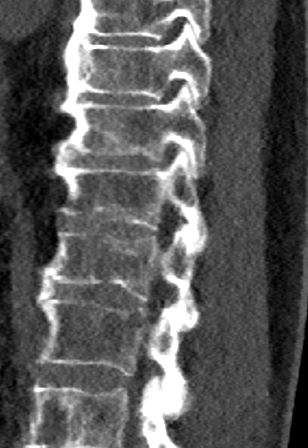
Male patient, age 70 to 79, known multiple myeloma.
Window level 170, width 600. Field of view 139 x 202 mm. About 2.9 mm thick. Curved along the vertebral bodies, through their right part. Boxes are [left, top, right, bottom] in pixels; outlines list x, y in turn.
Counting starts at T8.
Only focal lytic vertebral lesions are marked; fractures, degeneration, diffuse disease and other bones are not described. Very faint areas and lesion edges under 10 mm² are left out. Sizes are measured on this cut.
Sagittal reconstruction of a spine CT, monoenergetic 80 keV image; low-dose, no contrast.
Levels shown: T8 to L2.
Levels:
T8: [76, 0, 210, 41]; T9: [64, 23, 211, 106]; T10: [58, 87, 204, 176]; T11: [56, 153, 207, 249]; T12: [41, 225, 198, 328]; L1: [39, 299, 187, 416]; L2: [25, 377, 178, 447]
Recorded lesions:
Osteolytic lesion, 4 x 3 mm, at [116, 6, 124, 14]. Osteolytic lesion, partly shown, outline [137, 0, 151, 0, 154, 5, 160, 2, 175, 2, 176, 6, 171, 11, 167, 12, 165, 16, 156, 18, 149, 24, 141, 25, 136, 15, 136, 8, 138, 6]. Osteolytic lesion, 10 x 8 mm, in 2 parts (size of the first), [134, 52, 150, 72] and [154, 75, 163, 88]. 8 x 8 mm osteolytic lesion, at [86, 132, 102, 149]. 12 x 10 mm osteolytic lesion, outline [138, 111, 152, 112, 152, 128, 149, 132, 143, 132, 128, 122, 127, 118]. 21 x 13 mm osteolytic lesion, outline [50, 399, 56, 399, 59, 402, 59, 409, 63, 411, 63, 422, 66, 426, 66, 434, 61, 442, 57, 444, 47, 444, 37, 441, 41, 433, 40, 427, 45, 421, 45, 401]. Osteolytic lesion, 6 x 6 mm, in 2 parts (size of the first), [84, 398, 96, 410] and [96, 406, 107, 422].
In all, seven osteolytic lesions on this image.